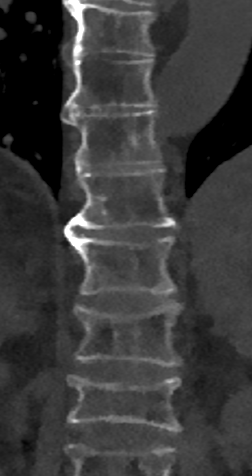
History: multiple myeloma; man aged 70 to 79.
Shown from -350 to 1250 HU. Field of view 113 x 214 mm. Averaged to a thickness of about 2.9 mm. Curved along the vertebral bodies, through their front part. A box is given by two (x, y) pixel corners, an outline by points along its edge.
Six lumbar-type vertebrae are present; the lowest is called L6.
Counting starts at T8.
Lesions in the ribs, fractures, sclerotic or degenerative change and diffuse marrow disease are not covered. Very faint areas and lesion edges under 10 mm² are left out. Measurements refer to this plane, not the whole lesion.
Coronal reconstruction of a spine CT, 40 keV virtual monoenergetic image; unenhanced low-dose dual-energy scan.
Levels shown: T8 to L3.
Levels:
T8: (65, 0)-(155, 55); T9: (65, 56)-(155, 110); T10: (65, 111)-(161, 169); T11: (65, 169)-(174, 230); T12: (65, 232)-(174, 294); L1: (74, 305)-(180, 364); L2: (67, 377)-(180, 430); L3: (65, 444)-(174, 475)
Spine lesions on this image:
- Focal osteolytic lesion, 20 x 14 mm, outline (104, 14) (112, 15) (114, 17) (116, 22) (114, 25) (115, 28) (118, 28) (122, 21) (128, 22) (132, 28) (136, 26) (137, 29) (135, 33) (128, 40) (124, 38) (118, 39) (116, 43) (111, 46) (98, 44) (95, 37) (103, 35) (101, 31) (103, 29) (103, 24) (101, 21) (105, 19).
- Focal osteolytic lesion, 24 x 16 mm, seen as 2 separate areas, of which the first was measured, outline (96, 61) (108, 62) (116, 66) (116, 70) (124, 75) (122, 93) (118, 101) (111, 98) (104, 102) (93, 94) (93, 91) (87, 85) (82, 83) (80, 65) (83, 62) and outline (104, 118) (109, 121) (117, 118) (122, 120) (121, 128) (124, 131) (124, 140) (120, 144) (119, 152) (110, 149) (108, 156) (100, 161) (92, 162) (88, 154) (89, 127) (94, 120).
- Focal osteolytic lesion, 8 x 6 mm, at (136, 117)-(148, 134).
- Focal osteolytic lesion, 14 x 7 mm, outline (97, 178) (100, 180) (106, 178) (107, 179) (103, 181) (104, 184) (109, 184) (112, 180) (118, 180) (119, 183) (115, 188) (109, 188) (101, 193) (93, 194) (89, 183).
- Focal osteolytic lesion, 15 x 11 mm, outline (146, 197) (157, 201) (157, 210) (160, 213) (156, 220) (140, 219) (141, 215) (135, 208) (131, 207) (131, 201) (144, 199).
- Focal osteolytic lesion, 17 x 7 mm, seen as 3 separate areas, of which the first was measured, outline (112, 253) (117, 255) (117, 260) (124, 260) (125, 257) (121, 255) (127, 255) (132, 267) (128, 269) (114, 269) (113, 265) (101, 265) (97, 255), (134, 249)-(151, 269) and (114, 272)-(126, 276).
- Focal osteolytic lesion, 14 x 12 mm, outline (104, 326) (107, 326) (112, 330) (111, 336) (113, 341) (110, 343) (111, 354) (94, 351) (93, 348) (95, 344) (92, 342) (89, 346) (86, 346) (89, 342) (101, 342) (100, 339) (95, 338) (95, 335) (100, 331) (100, 328).
- Focal osteolytic lesion, 12 x 10 mm, outline (161, 313) (165, 316) (162, 324) (163, 336) (152, 337) (151, 333) (156, 330) (143, 320).
- Focal osteolytic lesion, 7 x 5 mm, at (127, 460)-(139, 471).